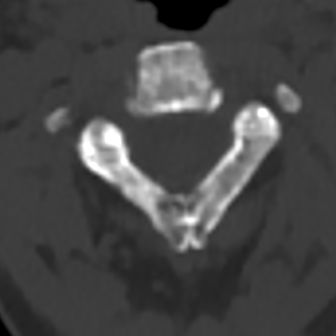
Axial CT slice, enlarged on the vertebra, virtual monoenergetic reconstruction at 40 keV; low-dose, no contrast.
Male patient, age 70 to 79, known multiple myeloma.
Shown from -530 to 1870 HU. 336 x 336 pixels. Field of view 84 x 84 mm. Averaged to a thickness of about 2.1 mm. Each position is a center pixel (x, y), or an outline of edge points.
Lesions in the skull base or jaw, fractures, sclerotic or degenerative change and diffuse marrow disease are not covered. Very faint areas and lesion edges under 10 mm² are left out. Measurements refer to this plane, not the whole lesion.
Levels in the slice: C2 and C3.
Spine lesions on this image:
No lytic lesion is recorded on this cut.